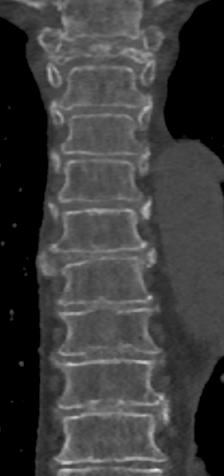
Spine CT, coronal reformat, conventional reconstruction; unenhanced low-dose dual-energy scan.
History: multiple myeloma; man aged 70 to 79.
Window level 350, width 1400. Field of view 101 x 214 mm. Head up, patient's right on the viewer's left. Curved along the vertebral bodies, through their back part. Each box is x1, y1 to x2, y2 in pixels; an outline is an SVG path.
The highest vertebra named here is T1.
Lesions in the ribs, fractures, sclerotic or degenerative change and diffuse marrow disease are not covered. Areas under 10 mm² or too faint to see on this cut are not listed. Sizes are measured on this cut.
Levels shown: T1 to T11.
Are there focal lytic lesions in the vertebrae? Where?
Focal osteolytic lesion, 11 by 7 mm, at x1=70 y1=166 x2=84 y2=190; about 50 HU inside. Focal osteolytic lesion, 13 by 8 mm, at x1=120 y1=316 x2=140 y2=343; about 40 HU inside. Focal osteolytic lesion, 6 by 4 mm, at x1=80 y1=426 x2=90 y2=438.
Total: three focal osteolytic lesions. Largest: 13 by 8 mm.